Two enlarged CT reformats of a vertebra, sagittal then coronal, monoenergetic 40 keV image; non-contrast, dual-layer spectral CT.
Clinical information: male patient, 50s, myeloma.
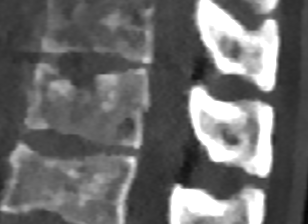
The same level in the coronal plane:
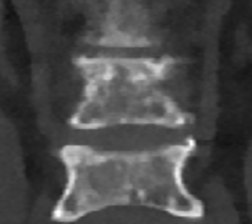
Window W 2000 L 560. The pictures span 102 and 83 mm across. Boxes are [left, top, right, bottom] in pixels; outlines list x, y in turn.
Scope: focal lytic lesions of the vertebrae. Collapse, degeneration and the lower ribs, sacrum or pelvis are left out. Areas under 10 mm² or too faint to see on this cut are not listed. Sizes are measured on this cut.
The pictures show the thoracic and lumbar spine.
The pictures are centered on T12. Neighbors in view: T11 and L1.
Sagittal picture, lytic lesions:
- Partly shown lytic lesion, outline [56, 0, 75, 0, 70, 13, 72, 18, 80, 18, 85, 12, 88, 6, 85, 0, 116, 0, 123, 7, 113, 7, 100, 15, 98, 18, 103, 27, 95, 28, 66, 19].
- 7 by 4 mm lytic lesion, at [117, 118, 133, 133].
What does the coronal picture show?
4 by 3 mm lytic lesion, at [152, 104, 162, 113].
5 by 3 mm lytic lesion, at [66, 197, 76, 210].
8 by 5 mm lytic lesion, at [147, 189, 168, 204].